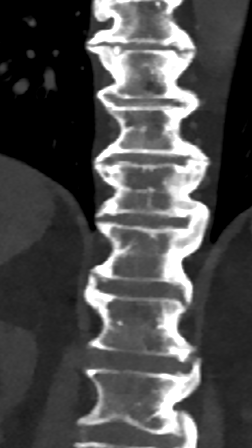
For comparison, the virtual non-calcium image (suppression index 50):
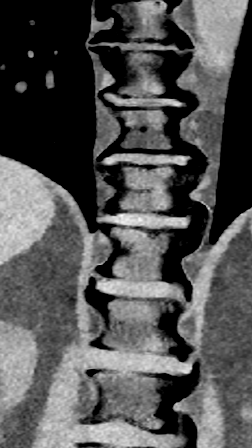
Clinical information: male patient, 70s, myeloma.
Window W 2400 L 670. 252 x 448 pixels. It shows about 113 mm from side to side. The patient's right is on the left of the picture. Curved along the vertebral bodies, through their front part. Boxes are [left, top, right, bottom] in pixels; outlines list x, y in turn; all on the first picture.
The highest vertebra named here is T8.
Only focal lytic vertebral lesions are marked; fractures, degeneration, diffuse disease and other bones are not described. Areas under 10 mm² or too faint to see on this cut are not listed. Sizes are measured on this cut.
First image: coronal reconstruction of a spine CT, monoenergetic 40 keV image; non-contrast, dual-layer spectral CT.
Vertebrae in view: T8 to L3.
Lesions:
10 x 7 mm osteolytic lesion, at [138, 2, 158, 16]. 12 x 6 mm osteolytic lesion, at [140, 72, 163, 93]. 13 x 8 mm osteolytic lesion, at [145, 111, 163, 137]. 23 x 18 mm osteolytic lesion, outline [164, 168, 170, 170, 161, 178, 163, 190, 169, 196, 167, 208, 156, 207, 152, 203, 154, 193, 160, 192, 153, 186, 132, 188, 127, 184, 127, 176, 137, 169, 139, 169, 141, 173, 145, 173, 147, 171, 152, 172, 154, 169]. Osteolytic lesion, 8 x 6 mm, at [144, 337, 161, 349]. Osteolytic lesion, 10 x 7 mm, in 2 parts (size of the first), [136, 380, 157, 399] and [123, 386, 133, 393].
In all, six osteolytic lesions on this image. Largest: 23 x 18 mm.